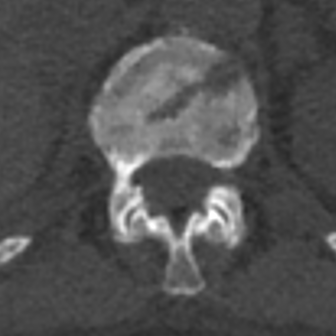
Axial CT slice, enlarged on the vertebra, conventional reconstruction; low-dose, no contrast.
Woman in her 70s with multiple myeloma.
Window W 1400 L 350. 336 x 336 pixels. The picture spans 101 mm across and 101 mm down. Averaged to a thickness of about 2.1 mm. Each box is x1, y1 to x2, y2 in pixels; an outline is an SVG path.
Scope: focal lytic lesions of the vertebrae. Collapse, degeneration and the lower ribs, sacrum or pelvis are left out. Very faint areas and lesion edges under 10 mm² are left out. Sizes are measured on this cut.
Region: thoracic and lumbar spine.
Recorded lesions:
Focal lytic lesion, 11 x 8 mm, at x1=205 y1=60 x2=239 y2=91.